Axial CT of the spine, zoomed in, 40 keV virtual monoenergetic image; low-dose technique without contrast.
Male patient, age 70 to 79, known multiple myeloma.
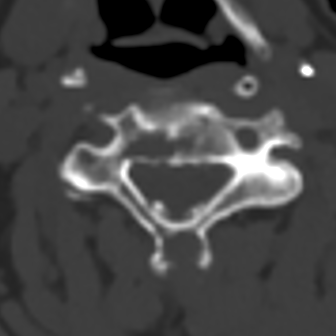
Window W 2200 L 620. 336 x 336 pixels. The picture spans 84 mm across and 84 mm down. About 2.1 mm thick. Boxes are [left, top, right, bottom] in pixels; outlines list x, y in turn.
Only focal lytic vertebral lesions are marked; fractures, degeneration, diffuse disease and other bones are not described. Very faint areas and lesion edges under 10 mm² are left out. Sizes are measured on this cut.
Cervical spine.
The vertebra's cross-section is at [61, 103, 301, 272].
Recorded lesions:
17 by 6 mm osteolytic lesion, at [125, 133, 192, 158].
Summary: one osteolytic lesion.